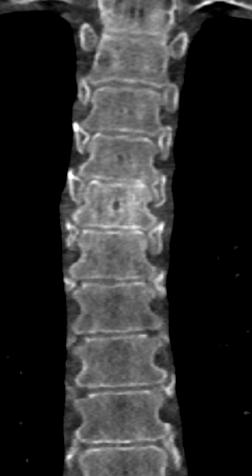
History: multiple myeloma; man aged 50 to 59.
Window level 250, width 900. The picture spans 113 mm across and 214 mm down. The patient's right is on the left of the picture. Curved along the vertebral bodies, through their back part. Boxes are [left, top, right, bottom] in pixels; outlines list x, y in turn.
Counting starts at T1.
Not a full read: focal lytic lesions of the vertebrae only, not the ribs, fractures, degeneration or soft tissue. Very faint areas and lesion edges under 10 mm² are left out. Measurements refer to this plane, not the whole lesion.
Spine CT, coronal reformat, conventional reconstruction; unenhanced low-dose dual-energy scan.
Levels shown: T1 to T10.
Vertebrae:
T1: [98, 0, 177, 37]; T2: [89, 32, 168, 86]; T3: [85, 87, 160, 134]; T4: [79, 134, 156, 181]; T5: [72, 180, 155, 229]; T6: [70, 230, 153, 279]; T7: [74, 283, 158, 333]; T8: [75, 335, 165, 387]; T9: [74, 390, 169, 442]; T10: [79, 446, 166, 475]
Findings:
Focal osteolytic lesion, partly shown, at [163, 0, 171, 9]. 7 x 6 mm focal osteolytic lesion, at [98, 51, 110, 66]. Focal osteolytic lesion, 7 x 6 mm, at [113, 395, 125, 409].
Summary: three focal osteolytic lesions.